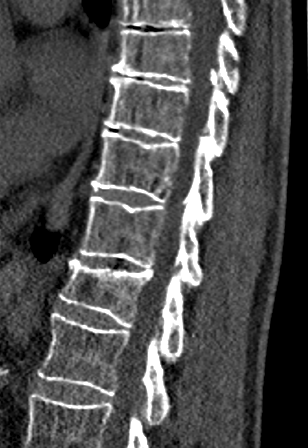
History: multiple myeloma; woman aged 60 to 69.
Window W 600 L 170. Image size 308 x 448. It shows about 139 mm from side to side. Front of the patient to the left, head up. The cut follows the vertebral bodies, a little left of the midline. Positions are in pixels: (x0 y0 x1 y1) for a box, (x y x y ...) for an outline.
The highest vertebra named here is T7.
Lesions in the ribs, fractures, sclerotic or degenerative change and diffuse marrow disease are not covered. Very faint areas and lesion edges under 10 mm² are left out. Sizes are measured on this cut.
Sagittal CT reformat of the spine, conventional reconstruction; non-contrast, dual-layer spectral CT.
Vertebrae in view: T7 to L2.
Findings:
Lytic lesion, 1.2 x 0.3 cm, at (135 42 142 67). Lytic lesion, 0.7 x 0.3 cm, at (151 177 160 190). Lytic lesion, 1.0 x 0.6 cm, at (80 276 97 295); mean about -10 HU.
In all, three lytic lesions on this image. The largest measures 1.2 x 0.3 cm.